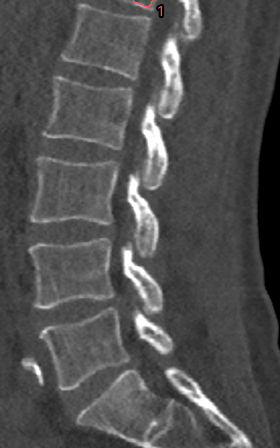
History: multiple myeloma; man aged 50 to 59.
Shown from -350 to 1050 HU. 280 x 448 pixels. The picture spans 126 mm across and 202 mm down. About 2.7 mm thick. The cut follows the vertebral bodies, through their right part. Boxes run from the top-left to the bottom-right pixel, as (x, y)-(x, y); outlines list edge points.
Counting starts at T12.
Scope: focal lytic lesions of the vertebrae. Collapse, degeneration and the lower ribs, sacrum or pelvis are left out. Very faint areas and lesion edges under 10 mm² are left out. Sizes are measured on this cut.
Sagittal reconstruction of a spine CT, standard (polyenergetic) image; non-contrast, dual-layer spectral CT.
Vertebrae in view: T12 to L5.
Levels:
T12: (121, 0)-(202, 41)
L1: (61, 4)-(183, 118)
L2: (43, 76)-(167, 189)
L3: (31, 156)-(157, 256)
L4: (29, 237)-(163, 313)
L5: (40, 308)-(173, 389)
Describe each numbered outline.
1. Lytic lesion, partly visible, at (134, 0)-(151, 5).